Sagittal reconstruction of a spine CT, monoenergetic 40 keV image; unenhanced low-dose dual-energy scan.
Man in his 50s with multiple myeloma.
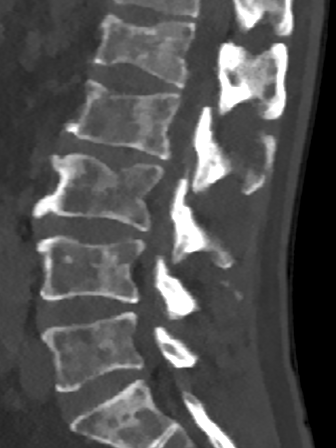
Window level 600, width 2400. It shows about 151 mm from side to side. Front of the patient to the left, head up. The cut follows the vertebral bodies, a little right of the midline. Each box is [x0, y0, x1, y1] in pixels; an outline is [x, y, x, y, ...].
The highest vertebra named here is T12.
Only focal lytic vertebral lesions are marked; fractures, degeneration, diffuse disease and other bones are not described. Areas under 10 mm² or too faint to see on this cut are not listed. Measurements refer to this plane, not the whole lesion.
The image shows T12 to L5.
Lesions:
17 x 8 mm focal osteolytic lesion, outline [111, 27, 113, 27, 117, 36, 125, 35, 125, 37, 111, 47, 116, 53, 111, 62, 106, 63, 105, 56, 110, 42, 109, 35, 111, 33].
6 x 4 mm focal osteolytic lesion, at [265, 85, 274, 96].
15 x 10 mm focal osteolytic lesion, in 2 parts (size of the first), outline [120, 99, 126, 104, 130, 104, 129, 110, 132, 121, 119, 122, 121, 115, 116, 113, 117, 107, 103, 104, 110, 101, 117, 102] and [85, 120, 101, 135].
8 x 6 mm focal osteolytic lesion, in 2 parts (size of the first), [146, 135, 162, 149] and [157, 102, 166, 113].
45 x 14 mm focal osteolytic lesion, in 2 parts (size of the first), outline [151, 168, 155, 171, 150, 175, 151, 182, 147, 185, 142, 185, 141, 190, 135, 195, 124, 194, 111, 198, 111, 203, 107, 205, 115, 207, 115, 209, 107, 209, 107, 205, 103, 203, 103, 200, 98, 195, 91, 195, 87, 197, 88, 202, 85, 213, 64, 210, 67, 197, 66, 192, 74, 188, 90, 187, 92, 191, 105, 193, 108, 190, 117, 189, 120, 183, 123, 183, 123, 188, 129, 192, 135, 181, 143, 183, 145, 181, 144, 172] and [74, 163, 97, 186].
26 x 20 mm focal osteolytic lesion, in 3 parts (size of the first), outline [55, 248, 65, 252, 59, 259, 67, 267, 85, 267, 86, 264, 76, 258, 92, 258, 98, 255, 99, 261, 89, 264, 96, 271, 96, 279, 85, 279, 79, 281, 77, 284, 72, 279, 64, 280, 63, 282, 68, 288, 67, 291, 60, 292, 55, 290, 51, 283, 54, 274, 55, 258, 53, 250], outline [120, 244, 134, 244, 135, 253, 133, 256, 136, 257, 136, 259, 118, 264, 120, 253, 115, 250, 115, 248] and [115, 280, 132, 295].
18 x 8 mm focal osteolytic lesion, in 2 parts (size of the first), outline [77, 328, 91, 328, 90, 335, 92, 341, 71, 341, 66, 337, 63, 348, 59, 350, 55, 345, 56, 337, 62, 334, 67, 335] and [62, 353, 74, 361].
19 x 11 mm focal osteolytic lesion, outline [123, 320, 130, 322, 133, 331, 126, 337, 127, 340, 122, 340, 120, 342, 122, 344, 120, 348, 123, 349, 126, 346, 134, 348, 134, 360, 119, 358, 121, 354, 120, 348, 116, 346, 111, 339, 111, 337, 115, 336, 117, 333, 113, 327].